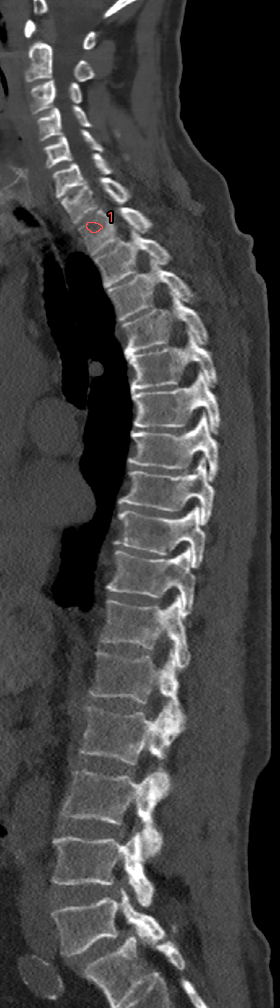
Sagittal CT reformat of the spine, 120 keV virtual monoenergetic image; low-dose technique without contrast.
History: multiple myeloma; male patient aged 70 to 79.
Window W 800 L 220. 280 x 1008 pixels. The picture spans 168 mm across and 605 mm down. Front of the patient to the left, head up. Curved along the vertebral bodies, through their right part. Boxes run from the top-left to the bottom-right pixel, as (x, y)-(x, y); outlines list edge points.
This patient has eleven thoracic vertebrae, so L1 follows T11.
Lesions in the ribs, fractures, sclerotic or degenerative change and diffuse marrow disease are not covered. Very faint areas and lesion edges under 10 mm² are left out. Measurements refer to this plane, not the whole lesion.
Vertebrae in view: C1 to L5.
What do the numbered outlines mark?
1. Focal osteolytic lesion, 0.9 x 0.5 cm, at (87, 223)-(101, 231).